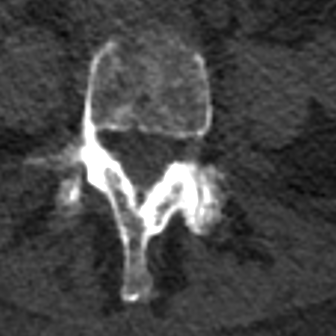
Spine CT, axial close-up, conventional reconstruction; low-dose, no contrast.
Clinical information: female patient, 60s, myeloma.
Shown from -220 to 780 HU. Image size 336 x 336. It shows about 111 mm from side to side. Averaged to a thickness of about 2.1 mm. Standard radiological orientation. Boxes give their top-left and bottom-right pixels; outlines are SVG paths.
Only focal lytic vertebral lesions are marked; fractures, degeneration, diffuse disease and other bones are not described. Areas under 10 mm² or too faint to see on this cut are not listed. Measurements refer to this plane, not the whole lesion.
The slice lies in the lumbar spine.
Vertebra: x1=26 y1=32 x2=219 y2=299.
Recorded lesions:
11 mm focal lytic lesion, outline M109 88L116 91L119 100L108 109L106 116L99 119L94 109V94L99 90Z; about 70 HU inside. Focal lytic lesion, 9 mm, outline M128 37H133L142 43L145 53L133 54L131 59L123 61L118 56V49L121 41Z; about 40 HU inside. Focal lytic lesion, 7 mm, at x1=136 y1=94 x2=152 y2=115. Focal lytic lesion, 15 mm, outline M170 87L190 88L194 100L202 106V117L198 110L189 109L183 92L176 97L178 109L163 101L162 94Z; about 70 HU inside.
Summary: four focal lytic lesions. Largest: 15 mm.